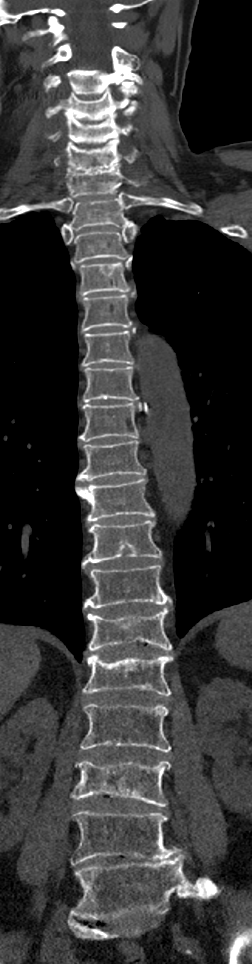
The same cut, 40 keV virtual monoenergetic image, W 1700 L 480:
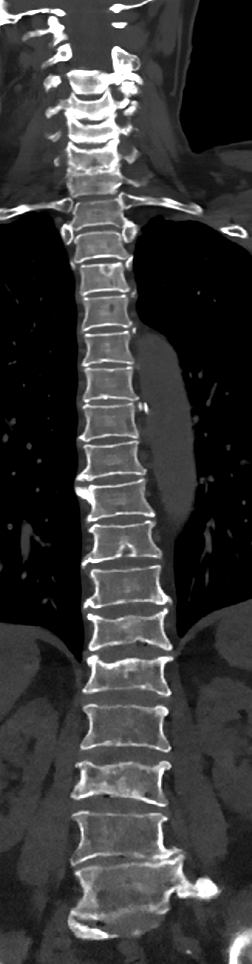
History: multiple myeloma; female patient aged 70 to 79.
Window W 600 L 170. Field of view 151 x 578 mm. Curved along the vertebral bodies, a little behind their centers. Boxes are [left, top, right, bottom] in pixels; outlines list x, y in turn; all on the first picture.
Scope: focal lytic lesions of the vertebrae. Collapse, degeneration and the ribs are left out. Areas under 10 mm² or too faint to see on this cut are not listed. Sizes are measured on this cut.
Top picture: coronal CT reformat of the spine, virtual monoenergetic reconstruction at 120 keV; low-dose technique without contrast.
Levels shown: C1 to L5.
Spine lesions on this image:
8 mm osteolytic lesion, at [126, 418, 133, 430].
7 mm osteolytic lesion, at [88, 768, 98, 777].